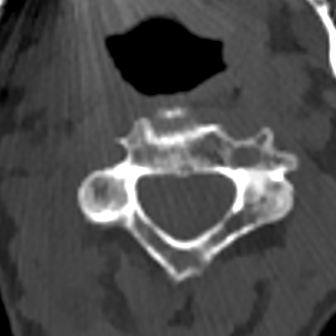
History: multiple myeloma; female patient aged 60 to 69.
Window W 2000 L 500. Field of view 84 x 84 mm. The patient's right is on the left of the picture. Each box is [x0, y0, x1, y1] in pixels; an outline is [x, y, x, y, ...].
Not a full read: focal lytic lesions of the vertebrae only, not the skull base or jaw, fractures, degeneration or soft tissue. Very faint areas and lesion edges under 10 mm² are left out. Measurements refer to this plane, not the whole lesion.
Axial CT slice, enlarged on the vertebra, virtual monoenergetic reconstruction at 40 keV; low-dose, no contrast.
Region: cervical spine.
The vertebra's cross-section is at [78, 121, 296, 282].
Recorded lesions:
Focal osteolytic lesion, 9 mm, outline [211, 132, 219, 139, 221, 163, 212, 163, 198, 154, 191, 155, 191, 148].